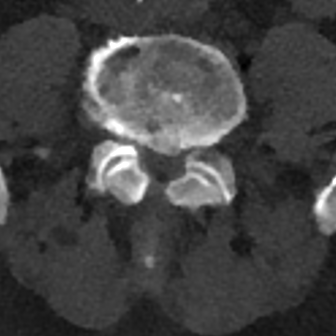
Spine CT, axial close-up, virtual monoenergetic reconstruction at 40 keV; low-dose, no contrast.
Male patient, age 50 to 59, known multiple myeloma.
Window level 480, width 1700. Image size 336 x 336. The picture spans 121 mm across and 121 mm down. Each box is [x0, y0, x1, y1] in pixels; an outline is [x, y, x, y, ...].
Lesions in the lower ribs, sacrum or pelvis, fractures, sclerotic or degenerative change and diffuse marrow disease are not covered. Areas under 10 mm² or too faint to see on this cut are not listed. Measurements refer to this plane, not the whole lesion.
The slice lies in the lumbar spine.
Vertebra: [83, 34, 245, 264].
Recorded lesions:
Lytic lesion, 1.5 x 0.7 cm, outline [132, 46, 138, 48, 139, 51, 127, 58, 125, 68, 111, 78, 110, 68, 105, 60, 116, 51, 128, 50]. Lytic lesion, 0.7 x 0.4 cm, at [197, 57, 212, 71].
In all, two lytic lesions on this image. The largest measures 1.5 x 0.7 cm.